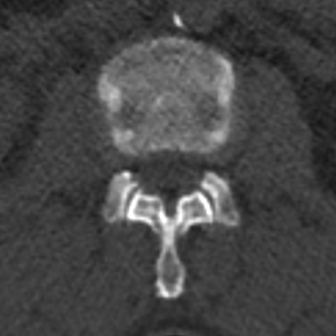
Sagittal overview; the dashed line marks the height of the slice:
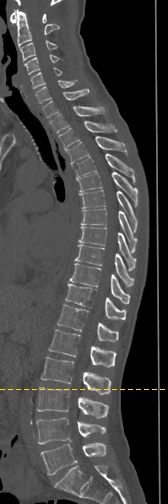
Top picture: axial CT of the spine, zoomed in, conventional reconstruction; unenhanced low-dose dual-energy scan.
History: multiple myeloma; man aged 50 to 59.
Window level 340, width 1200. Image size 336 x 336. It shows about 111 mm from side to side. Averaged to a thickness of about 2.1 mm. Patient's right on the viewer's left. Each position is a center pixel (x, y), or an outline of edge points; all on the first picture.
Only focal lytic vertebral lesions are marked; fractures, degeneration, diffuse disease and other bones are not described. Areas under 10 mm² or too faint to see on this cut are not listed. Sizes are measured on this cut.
The slice cuts parts of L2 and L3.
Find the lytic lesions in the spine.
No lytic lesion was outlined on this cut.